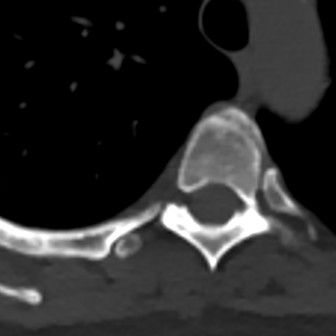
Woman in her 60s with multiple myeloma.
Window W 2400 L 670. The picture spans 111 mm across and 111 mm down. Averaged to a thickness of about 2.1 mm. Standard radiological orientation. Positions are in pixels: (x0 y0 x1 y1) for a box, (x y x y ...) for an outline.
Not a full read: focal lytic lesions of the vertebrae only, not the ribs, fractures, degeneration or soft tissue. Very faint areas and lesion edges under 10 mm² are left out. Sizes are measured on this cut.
Transverse CT image centered on the spine, virtual monoenergetic reconstruction at 40 keV; low-dose technique without contrast.
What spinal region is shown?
Thoracic spine.
The slice cuts parts of T4 and T5.
The vertebra's cross-section is at (160 118 275 268).
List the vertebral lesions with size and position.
No focal lytic lesion is marked on this image.